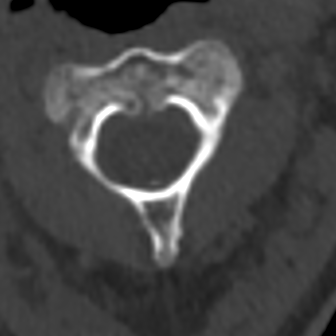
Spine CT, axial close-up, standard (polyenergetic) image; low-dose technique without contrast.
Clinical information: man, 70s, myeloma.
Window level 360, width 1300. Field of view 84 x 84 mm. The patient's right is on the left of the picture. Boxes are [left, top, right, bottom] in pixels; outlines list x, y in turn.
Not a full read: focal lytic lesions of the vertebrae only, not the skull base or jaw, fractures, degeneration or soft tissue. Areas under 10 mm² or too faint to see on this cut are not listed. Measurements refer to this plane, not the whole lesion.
Level: C2.
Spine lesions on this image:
- 11 mm focal osteolytic lesion, outline [131, 56, 144, 56, 160, 64, 165, 74, 156, 74, 144, 63, 125, 65, 124, 62].